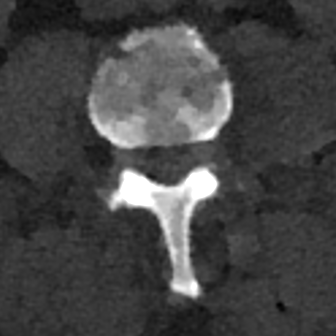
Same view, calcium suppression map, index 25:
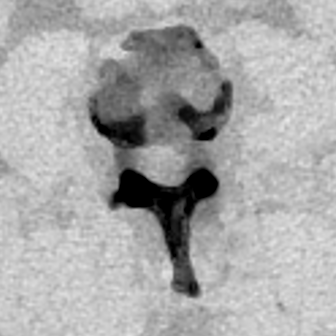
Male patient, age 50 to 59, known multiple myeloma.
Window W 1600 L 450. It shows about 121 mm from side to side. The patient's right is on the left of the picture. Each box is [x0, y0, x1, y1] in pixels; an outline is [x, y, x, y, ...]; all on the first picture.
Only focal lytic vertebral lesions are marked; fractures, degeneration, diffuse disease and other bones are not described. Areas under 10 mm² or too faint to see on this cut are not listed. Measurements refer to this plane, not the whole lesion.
Top picture: axial CT slice, enlarged on the vertebra, virtual monoenergetic reconstruction at 40 keV; low-dose, no contrast.
The slice lies in the lumbar spine.
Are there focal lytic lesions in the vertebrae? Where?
8 mm osteolytic lesion, at [111, 46, 131, 58]. 6 mm osteolytic lesion, at [211, 67, 226, 82].
Total: two osteolytic lesions.